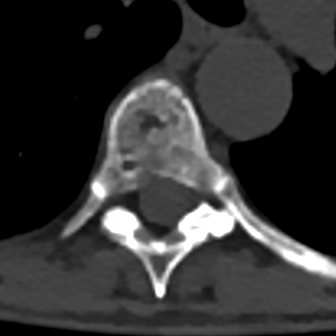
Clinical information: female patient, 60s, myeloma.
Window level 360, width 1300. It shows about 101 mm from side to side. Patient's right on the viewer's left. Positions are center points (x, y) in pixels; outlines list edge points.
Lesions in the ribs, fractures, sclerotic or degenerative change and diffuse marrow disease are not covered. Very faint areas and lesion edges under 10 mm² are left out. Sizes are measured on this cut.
Spine CT, axial close-up, monoenergetic 40 keV image; low-dose, no contrast.
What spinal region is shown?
Region: thoracic spine.
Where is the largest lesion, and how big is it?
10 x 7 mm lytic lesion, outline (137, 109) (144, 109) (151, 115) (156, 115) (165, 124) (164, 127) (152, 127) (148, 133) (141, 133) (142, 120) (134, 113).
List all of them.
10 x 7 mm lytic lesion, outline (137, 109) (144, 109) (151, 115) (156, 115) (165, 124) (164, 127) (152, 127) (148, 133) (141, 133) (142, 120) (134, 113).
8 x 6 mm lytic lesion, at center (152, 158).